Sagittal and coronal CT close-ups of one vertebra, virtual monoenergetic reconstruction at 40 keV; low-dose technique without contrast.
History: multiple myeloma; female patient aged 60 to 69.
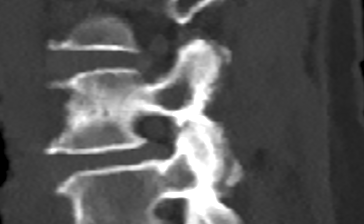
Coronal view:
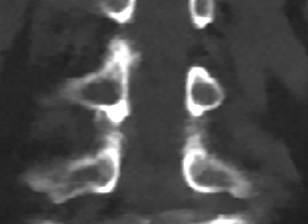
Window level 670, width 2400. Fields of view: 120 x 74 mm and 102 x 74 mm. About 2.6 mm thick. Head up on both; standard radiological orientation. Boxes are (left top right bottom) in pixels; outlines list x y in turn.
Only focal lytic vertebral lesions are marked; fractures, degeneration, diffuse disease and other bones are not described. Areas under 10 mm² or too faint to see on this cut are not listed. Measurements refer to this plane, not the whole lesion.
The pictures show the lumbar spine.
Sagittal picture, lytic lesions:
- 8 mm lytic lesion, at (163 88 184 107).
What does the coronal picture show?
- 8 mm lytic lesion, at (93 83 116 102).
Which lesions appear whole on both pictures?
The lesion at (163 88 184 107) (sagittal) is the one at (93 83 116 102) (coronal): 7 mm front to back, 8 mm side to side, 6 mm tall.